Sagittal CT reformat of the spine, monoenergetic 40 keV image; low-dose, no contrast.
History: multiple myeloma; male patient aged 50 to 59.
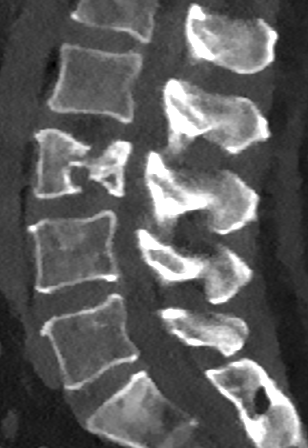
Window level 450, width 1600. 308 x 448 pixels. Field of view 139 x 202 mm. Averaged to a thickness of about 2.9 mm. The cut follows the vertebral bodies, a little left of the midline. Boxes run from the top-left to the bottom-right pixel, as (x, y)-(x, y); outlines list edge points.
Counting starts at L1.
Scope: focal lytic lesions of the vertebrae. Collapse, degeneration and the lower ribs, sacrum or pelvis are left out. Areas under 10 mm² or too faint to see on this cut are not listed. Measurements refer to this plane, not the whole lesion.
Levels shown: L1 to L5.
Spine lesions on this image:
| Finding | Size | Location |
|---|---|---|
| osteolytic lesion | 16 x 9 mm | in 2 parts (size of the first), outline (74, 167) (86, 168) (87, 177) (92, 181) (98, 182) (102, 188) (84, 190) (80, 185) (74, 184) (71, 179) (71, 170) and (88, 146)-(104, 158) |
| osteolytic lesion | 5 x 3 mm | (106, 174)-(115, 181) |
| osteolytic lesion | 8 x 6 mm | in 2 parts (size of the first), (95, 254)-(111, 270) and (92, 237)-(102, 249) |